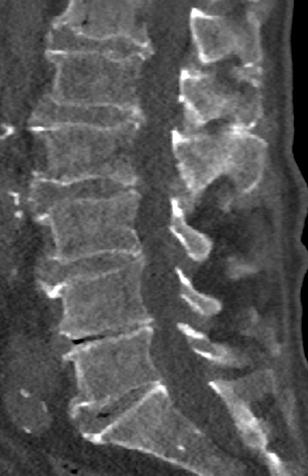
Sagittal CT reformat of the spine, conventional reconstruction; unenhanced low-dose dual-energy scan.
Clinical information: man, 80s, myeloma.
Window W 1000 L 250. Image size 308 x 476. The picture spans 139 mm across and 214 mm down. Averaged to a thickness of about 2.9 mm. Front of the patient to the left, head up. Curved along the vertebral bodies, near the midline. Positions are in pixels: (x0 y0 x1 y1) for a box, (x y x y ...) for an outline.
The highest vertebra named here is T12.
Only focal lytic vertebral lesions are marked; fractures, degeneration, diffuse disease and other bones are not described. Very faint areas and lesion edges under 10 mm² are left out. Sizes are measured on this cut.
Levels shown: T12 to L5.
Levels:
T12: (53 0 261 67); L1: (45 49 261 132); L2: (32 120 265 202); L3: (37 191 211 262); L4: (38 258 256 338); L5: (62 324 279 416)
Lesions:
No focal lytic lesion is marked on this image.